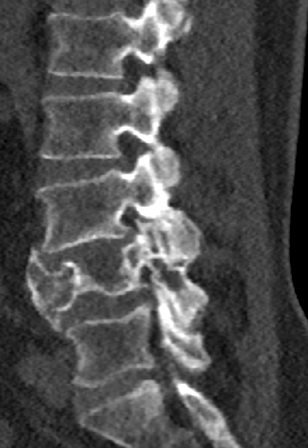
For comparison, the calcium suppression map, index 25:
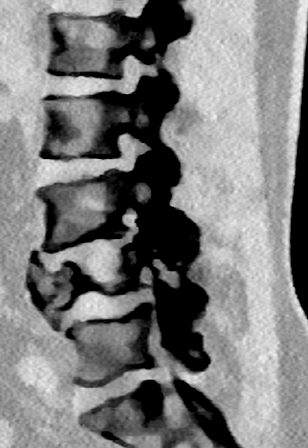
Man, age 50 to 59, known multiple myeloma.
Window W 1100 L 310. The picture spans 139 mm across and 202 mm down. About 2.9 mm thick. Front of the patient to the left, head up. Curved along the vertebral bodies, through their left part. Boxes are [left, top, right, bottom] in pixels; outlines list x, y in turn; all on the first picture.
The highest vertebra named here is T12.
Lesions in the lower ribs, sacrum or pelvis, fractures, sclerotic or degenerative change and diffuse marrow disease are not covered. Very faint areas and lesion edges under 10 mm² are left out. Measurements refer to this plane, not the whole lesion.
Top picture: sagittal CT reformat of the spine, conventional reconstruction; unenhanced low-dose dual-energy scan.
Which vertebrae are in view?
Levels shown: T12 to L5.
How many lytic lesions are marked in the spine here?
Two lytic lesions.
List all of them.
9 mm lytic lesion, at [85, 197, 103, 209].
16 mm lytic lesion, at [154, 261, 179, 287]; about 30 HU inside.